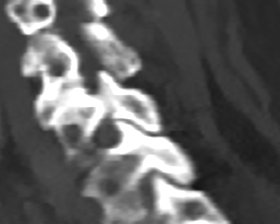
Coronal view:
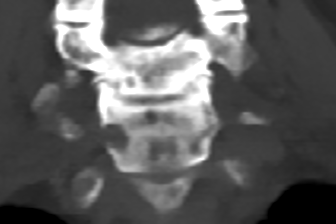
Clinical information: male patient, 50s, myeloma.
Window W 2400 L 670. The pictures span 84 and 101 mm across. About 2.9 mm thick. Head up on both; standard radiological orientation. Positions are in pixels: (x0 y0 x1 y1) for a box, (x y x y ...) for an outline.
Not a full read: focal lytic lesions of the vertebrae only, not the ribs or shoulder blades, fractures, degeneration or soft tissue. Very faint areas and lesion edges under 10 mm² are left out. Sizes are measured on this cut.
Spine CT, one level in sagittal and coronal reformats, virtual monoenergetic reconstruction at 40 keV; unenhanced low-dose dual-energy scan.
The pictures show the cervical and thoracic spine.
The pictures are centered on C7. Neighbors in view: C5, C6, T1 and T2.
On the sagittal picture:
Focal lytic lesion, 5 x 4 mm, at (34 5 48 17). Focal lytic lesion, 6 x 5 mm, at (49 59 64 76). Focal lytic lesion, 6 x 5 mm, at (65 125 80 144). 5 x 4 mm focal lytic lesion, at (103 179 118 193).
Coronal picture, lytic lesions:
Focal lytic lesion, 10 x 6 mm, at (103 124 128 153). Focal lytic lesion, 9 x 5 mm, at (148 142 175 159). Focal lytic lesion, 6 x 3 mm, at (189 136 202 151).
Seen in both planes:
The lesion at (65 125 80 144) (sagittal) is the one at (103 124 128 153) (coronal): 5 mm front to back, 8 mm side to side, 9 mm tall.